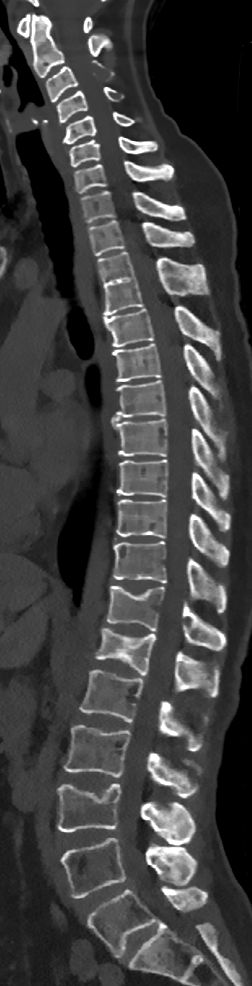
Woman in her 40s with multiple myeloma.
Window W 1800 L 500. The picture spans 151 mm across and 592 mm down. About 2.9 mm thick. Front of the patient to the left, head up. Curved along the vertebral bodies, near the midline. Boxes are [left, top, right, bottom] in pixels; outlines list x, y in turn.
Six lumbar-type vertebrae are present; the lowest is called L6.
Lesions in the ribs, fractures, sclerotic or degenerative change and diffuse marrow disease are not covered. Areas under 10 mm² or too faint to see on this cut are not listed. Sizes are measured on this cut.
Sagittal CT reformat of the spine, 40 keV virtual monoenergetic image; low-dose, no contrast.
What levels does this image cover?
The image shows C1 to L6.
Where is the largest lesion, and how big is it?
Lytic lesion, 17 mm, at [123, 683, 138, 708].
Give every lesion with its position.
- Lytic lesion, 4 mm, at [74, 97, 80, 102].
- Lytic lesion, 5 mm, at [83, 122, 90, 129].
- Lytic lesion, 6 mm, at [84, 175, 91, 183].
- Lytic lesion, 6 mm, at [92, 202, 98, 211].
- Lytic lesion, 5 mm, at [143, 359, 147, 366].
- Lytic lesion, 10 mm, at [159, 428, 166, 444].
- Lytic lesion, 6 mm, at [141, 467, 145, 475].
- Lytic lesion, 5 mm, at [122, 523, 125, 531].
- Lytic lesion, 5 mm, at [149, 523, 155, 530].
- Lytic lesion, 8 mm, at [120, 546, 125, 558].
- Lytic lesion, 5 mm, at [160, 560, 166, 565].
- Lytic lesion, 17 mm, at [123, 683, 138, 708].
- Lytic lesion, 8 mm, at [95, 755, 102, 767].
- Lytic lesion, 6 mm, seen as 2 separate areas, of which the first was measured, [115, 741, 123, 748] and [113, 751, 122, 755].
- Lytic lesion, 12 mm, at [78, 855, 86, 874].
- Lytic lesion, 9 mm, at [94, 923, 104, 933].
- Lytic lesion, 11 mm, at [130, 901, 145, 917].